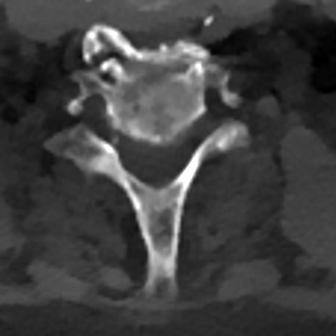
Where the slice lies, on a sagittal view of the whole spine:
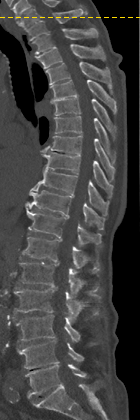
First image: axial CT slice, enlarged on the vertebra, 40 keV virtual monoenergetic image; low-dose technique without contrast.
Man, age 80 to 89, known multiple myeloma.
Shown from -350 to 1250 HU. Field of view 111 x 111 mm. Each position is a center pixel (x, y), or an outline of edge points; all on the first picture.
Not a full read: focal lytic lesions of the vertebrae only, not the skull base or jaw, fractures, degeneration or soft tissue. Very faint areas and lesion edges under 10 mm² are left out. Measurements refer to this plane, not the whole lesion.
The slice cuts parts of C5, C6 and C7.
Lesions:
No lytic lesion was outlined on this cut.